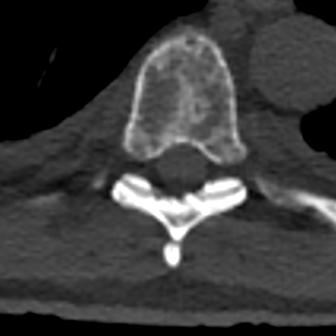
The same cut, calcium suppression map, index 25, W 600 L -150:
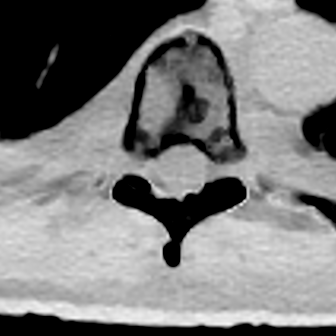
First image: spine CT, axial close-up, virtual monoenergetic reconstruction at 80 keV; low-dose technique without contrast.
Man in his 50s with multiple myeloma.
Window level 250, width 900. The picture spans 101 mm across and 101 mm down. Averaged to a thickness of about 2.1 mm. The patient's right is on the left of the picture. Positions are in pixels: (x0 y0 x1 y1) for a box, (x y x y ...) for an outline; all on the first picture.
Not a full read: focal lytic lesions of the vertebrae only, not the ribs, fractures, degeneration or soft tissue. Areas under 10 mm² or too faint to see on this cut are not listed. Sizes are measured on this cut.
Region: thoracic spine.
Levels in the slice: T6 and T7.
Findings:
| Label | Size on this cut | Position |
|---|---|---|
| focal osteolytic lesion | 20 by 11 mm | outline (150 66 162 79 178 80 175 109 160 124 159 131 153 134 138 123 141 118 138 110 148 85) |
| focal osteolytic lesion | 17 by 10 mm | seen as 2 separate areas, of which the first was measured, outline (210 85 219 86 226 96 226 124 215 126 206 138 200 138 192 133 192 128 207 116 211 108 211 102 205 93) and (208 136 232 154) |